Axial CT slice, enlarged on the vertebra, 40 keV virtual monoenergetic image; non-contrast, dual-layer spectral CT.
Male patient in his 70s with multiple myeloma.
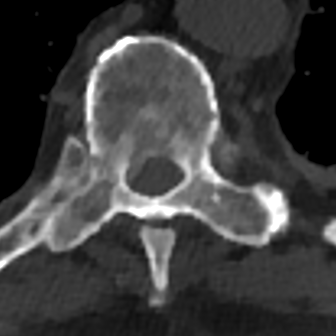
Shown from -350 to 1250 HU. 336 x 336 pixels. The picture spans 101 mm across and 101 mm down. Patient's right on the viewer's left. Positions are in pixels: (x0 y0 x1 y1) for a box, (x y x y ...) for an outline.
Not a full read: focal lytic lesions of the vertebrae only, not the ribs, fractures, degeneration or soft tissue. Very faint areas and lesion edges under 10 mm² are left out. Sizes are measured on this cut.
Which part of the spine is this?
Region: thoracic spine.
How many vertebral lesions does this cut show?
One focal lytic lesion.
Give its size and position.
1.4 x 0.9 cm focal lytic lesion, outline (109 71 112 71 115 79 123 82 127 88 140 89 145 96 144 103 107 103 103 94 110 85 107 77).